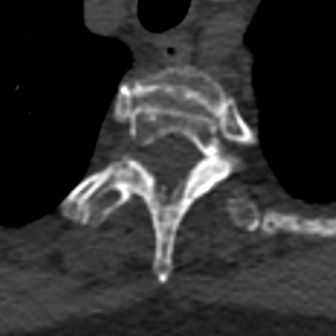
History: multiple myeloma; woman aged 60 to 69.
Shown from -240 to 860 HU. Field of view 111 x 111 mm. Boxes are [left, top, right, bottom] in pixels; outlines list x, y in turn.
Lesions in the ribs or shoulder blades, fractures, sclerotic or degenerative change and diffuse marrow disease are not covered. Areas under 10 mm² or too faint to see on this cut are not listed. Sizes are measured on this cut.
Spine CT, axial close-up, standard (polyenergetic) image; non-contrast, dual-layer spectral CT.
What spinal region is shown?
The slice lies in the thoracic spine.
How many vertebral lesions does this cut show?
One focal lytic lesion.
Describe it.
Focal lytic lesion, 8 x 6 mm, at [136, 115, 155, 140].